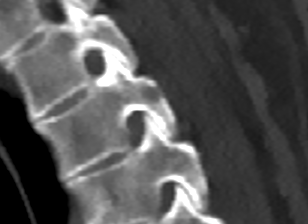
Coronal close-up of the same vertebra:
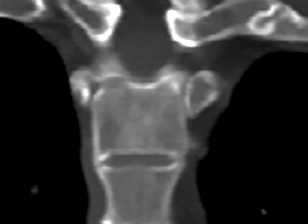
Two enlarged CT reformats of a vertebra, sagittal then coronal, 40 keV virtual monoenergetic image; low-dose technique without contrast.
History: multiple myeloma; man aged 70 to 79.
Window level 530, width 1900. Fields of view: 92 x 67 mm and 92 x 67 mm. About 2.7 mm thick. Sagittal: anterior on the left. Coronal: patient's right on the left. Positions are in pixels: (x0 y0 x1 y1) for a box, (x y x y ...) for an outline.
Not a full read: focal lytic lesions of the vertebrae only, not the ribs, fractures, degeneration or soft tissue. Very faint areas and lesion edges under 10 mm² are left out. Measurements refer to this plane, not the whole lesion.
Thoracic spine.
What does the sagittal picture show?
Lytic lesion, 12 mm, outline (75 120 80 121 82 126 89 127 90 133 102 141 101 151 92 157 75 155 78 147 70 131). Lytic lesion, 7 mm, at (108 189 125 205).
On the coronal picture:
10 mm lytic lesion, outline (106 117 112 117 119 127 113 148 103 147 99 137).
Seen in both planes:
The lesion at (70 120 103 157) (sagittal) is the one at (99 117 119 148) (coronal): 10 mm front to back, 6 mm side to side, 11 mm tall.